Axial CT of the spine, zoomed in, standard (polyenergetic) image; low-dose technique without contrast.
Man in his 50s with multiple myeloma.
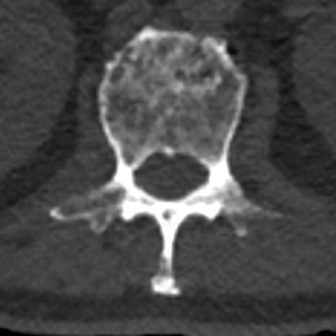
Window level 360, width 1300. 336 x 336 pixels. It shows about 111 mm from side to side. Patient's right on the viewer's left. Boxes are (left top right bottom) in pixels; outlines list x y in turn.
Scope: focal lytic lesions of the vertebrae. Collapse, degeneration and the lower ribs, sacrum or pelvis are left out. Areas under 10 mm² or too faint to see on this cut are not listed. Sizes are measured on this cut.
The slice lies in the lumbar spine.
The vertebra's cross-section is at (51 26 260 293).
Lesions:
[{"label": "focal osteolytic lesion", "size": "17 x 8 mm", "location": "outline (114 93 138 102 133 114 133 121 136 124 140 124 145 115 153 116 153 122 147 131 131 129 126 125 125 116 111 107 109 96)"},
{"label": "focal osteolytic lesion", "size": "10 x 5 mm", "location": "in 2 parts (size of the first), (120 49 142 76) and (111 66 122 82)"},
{"label": "focal osteolytic lesion", "size": "5 x 3 mm", "location": "(201 66 214 77)"},
{"label": "focal osteolytic lesion", "size": "8 x 4 mm", "location": "(209 98 223 123)"}]